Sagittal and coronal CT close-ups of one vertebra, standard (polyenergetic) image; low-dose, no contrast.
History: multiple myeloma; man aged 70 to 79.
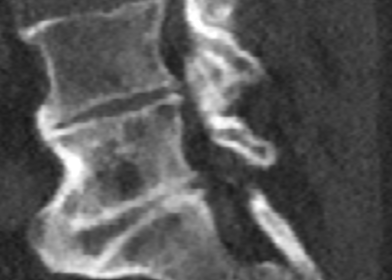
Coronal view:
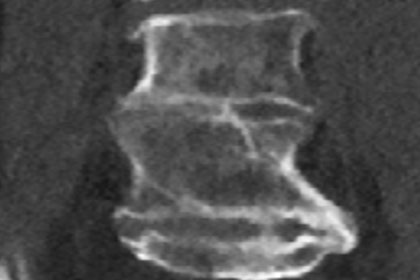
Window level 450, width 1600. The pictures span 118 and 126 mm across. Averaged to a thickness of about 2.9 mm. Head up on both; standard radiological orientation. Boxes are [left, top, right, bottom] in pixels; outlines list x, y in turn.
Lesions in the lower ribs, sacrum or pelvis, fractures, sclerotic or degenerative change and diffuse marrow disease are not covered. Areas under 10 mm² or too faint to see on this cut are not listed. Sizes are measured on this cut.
The pictures show the lumbar spine.
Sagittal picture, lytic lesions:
- Focal lytic lesion, 11 by 7 mm, at [116, 161, 141, 198].
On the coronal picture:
- Focal lytic lesion, 11 by 7 mm, at [196, 64, 229, 91].
- Focal lytic lesion, 6 by 3 mm, at [196, 164, 216, 175].
- Focal lytic lesion, 11 by 9 mm, at [236, 168, 269, 198].
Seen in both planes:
The lesion at [116, 161, 141, 198] (sagittal) is the one at [236, 168, 269, 198] (coronal): 8 mm front to back, 10 mm side to side, 11 mm tall.